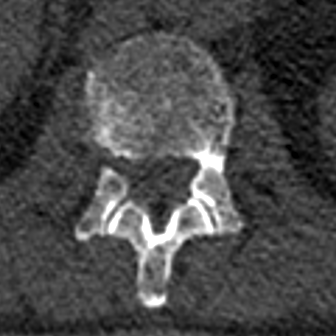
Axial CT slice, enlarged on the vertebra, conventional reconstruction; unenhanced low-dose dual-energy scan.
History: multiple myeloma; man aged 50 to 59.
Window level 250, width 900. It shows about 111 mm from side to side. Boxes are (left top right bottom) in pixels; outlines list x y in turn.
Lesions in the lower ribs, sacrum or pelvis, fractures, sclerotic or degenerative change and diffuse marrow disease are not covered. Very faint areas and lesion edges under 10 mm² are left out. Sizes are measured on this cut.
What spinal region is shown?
Region: lumbar spine.
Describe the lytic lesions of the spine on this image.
2.3 x 0.9 cm osteolytic lesion, in 2 parts (size of the first), outline (177 53 185 55 196 71 203 70 201 76 203 93 195 99 195 106 198 110 197 118 191 115 190 68 187 68 186 73 174 70 174 56) and (207 107 220 126); mean about 70 HU.